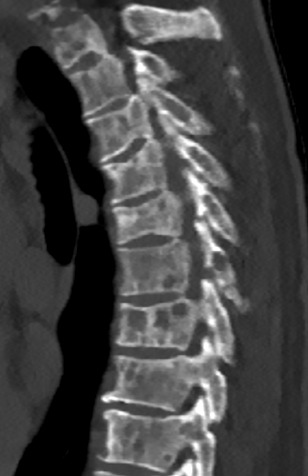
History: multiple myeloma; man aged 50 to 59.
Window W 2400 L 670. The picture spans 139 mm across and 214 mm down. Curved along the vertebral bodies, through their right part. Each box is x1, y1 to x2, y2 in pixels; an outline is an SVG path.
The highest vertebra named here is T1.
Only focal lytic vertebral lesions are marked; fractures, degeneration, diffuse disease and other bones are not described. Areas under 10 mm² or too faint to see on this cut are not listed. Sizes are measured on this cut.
Sagittal reconstruction of a spine CT, 40 keV virtual monoenergetic image; low-dose technique without contrast.
Levels shown: T1 to T11.
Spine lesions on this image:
Focal lytic lesion, 14 mm, outline M58 31H63L69 36L71 41L82 42L84 45L80 49L73 50L72 57H63L62 54L71 47V43L69 41L58 40Z. Focal lytic lesion, 7 mm, at x1=82 y1=74 x2=90 y2=87. 8 mm focal lytic lesion, at x1=119 y1=117 x2=128 y2=134. Focal lytic lesion, 13 mm, at x1=121 y1=168 x2=145 y2=193. Focal lytic lesion, 7 mm, at x1=164 y1=275 x2=176 y2=287. Focal lytic lesion, 6 mm, at x1=214 y1=254 x2=223 y2=265. 10 mm focal lytic lesion, at x1=127 y1=310 x2=144 y2=330. Focal lytic lesion, 10 mm, at x1=155 y1=310 x2=169 y2=329. Focal lytic lesion, 7 mm, at x1=173 y1=303 x2=185 y2=316. Focal lytic lesion, 5 mm, at x1=125 y1=369 x2=133 y2=379. 6 mm focal lytic lesion, at x1=99 y1=445 x2=107 y2=457. 10 mm focal lytic lesion, seen as 2 separate areas, of which the first was measured, x1=134 y1=440 x2=143 y2=460 and x1=124 y1=425 x2=131 y2=436.
Total: twelve focal lytic lesions.